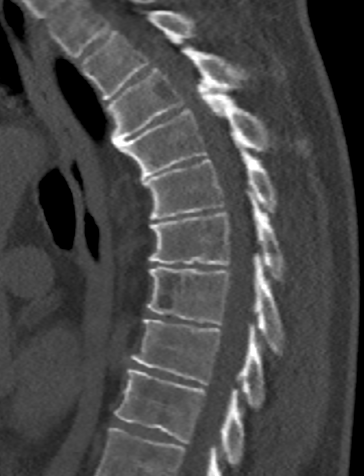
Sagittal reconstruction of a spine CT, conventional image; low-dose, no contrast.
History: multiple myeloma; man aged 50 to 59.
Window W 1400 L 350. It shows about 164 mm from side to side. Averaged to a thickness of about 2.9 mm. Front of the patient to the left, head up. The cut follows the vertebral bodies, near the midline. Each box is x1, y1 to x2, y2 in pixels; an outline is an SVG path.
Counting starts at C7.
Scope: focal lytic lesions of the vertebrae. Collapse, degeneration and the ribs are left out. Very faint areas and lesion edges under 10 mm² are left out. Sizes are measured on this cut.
Levels shown: C7 to T10.
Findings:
Lytic lesion, 0.4 x 0.4 cm, at x1=77 y1=34 x2=86 y2=42. Lytic lesion, 1.0 x 0.6 cm, at x1=155 y1=81 x2=173 y2=100. 1.7 x 0.7 cm lytic lesion, at x1=159 y1=275 x2=180 y2=308. 0.7 x 0.5 cm lytic lesion, at x1=157 y1=412 x2=169 y2=423.
Summary: four lytic lesions. The largest measures 1.7 x 0.7 cm.